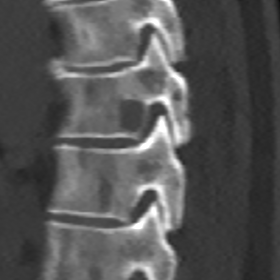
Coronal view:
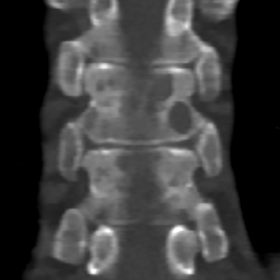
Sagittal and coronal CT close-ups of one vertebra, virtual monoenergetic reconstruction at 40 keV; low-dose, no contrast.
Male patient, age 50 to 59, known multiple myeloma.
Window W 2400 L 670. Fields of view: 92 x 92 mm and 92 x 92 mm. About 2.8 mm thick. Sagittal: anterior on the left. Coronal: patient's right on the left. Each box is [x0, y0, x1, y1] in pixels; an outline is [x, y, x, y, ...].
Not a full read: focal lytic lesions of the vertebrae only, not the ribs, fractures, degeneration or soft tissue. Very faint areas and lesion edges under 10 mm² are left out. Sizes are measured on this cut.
The pictures show the thoracic spine.
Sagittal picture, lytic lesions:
- Osteolytic lesion, 10 x 7 mm, outline [130, 100, 137, 101, 142, 106, 139, 124, 135, 131, 122, 126, 121, 105, 124, 102, 127, 104].
- Osteolytic lesion, 5 x 3 mm, at [140, 70, 151, 82].
- Osteolytic lesion, 8 x 3 mm, at [101, 183, 111, 206].
- Osteolytic lesion, partly visible, at [59, 264, 66, 279].
- Osteolytic lesion, partly visible, at [90, 267, 100, 279].
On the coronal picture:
- Osteolytic lesion, 9 x 5 mm, outline [164, 74, 169, 74, 171, 77, 171, 92, 168, 96, 155, 97, 155, 80, 161, 79].
- Osteolytic lesion, 10 x 7 mm, outline [178, 102, 187, 107, 190, 117, 190, 126, 183, 133, 169, 127, 169, 113].
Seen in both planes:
Sagittal [121, 100, 142, 131] matches coronal [169, 102, 190, 133]; AP 7 mm, transverse 7 mm, craniocaudal 10 mm.